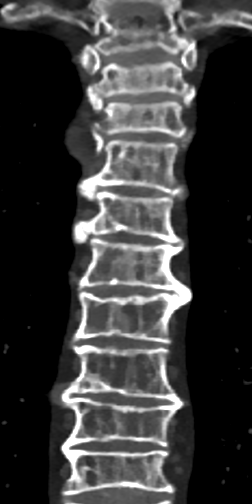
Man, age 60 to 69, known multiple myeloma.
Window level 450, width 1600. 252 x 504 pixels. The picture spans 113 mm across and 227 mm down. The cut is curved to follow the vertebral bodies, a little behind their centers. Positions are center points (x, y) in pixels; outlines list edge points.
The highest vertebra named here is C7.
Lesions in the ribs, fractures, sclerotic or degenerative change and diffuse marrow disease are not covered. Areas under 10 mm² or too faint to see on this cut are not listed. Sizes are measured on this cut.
Coronal CT reformat of the spine, 40 keV virtual monoenergetic image; low-dose technique without contrast.
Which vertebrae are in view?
The image shows C7 to T10.
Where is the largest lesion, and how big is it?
Focal osteolytic lesion, 32 mm, seen as 2 separate areas, of which the first was measured, outline (89, 354) (107, 354) (110, 357) (126, 356) (132, 366) (136, 356) (142, 354) (146, 357) (144, 366) (152, 364) (155, 373) (154, 375) (147, 374) (149, 380) (145, 388) (140, 388) (135, 381) (127, 380) (120, 387) (113, 386) (102, 377) (88, 371) and center (154, 389).
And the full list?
- Focal osteolytic lesion, 8 mm, at center (138, 21).
- Focal osteolytic lesion, 4 mm, at center (169, 81).
- Focal osteolytic lesion, 7 mm, seen as 2 separate areas, of which the first was measured, center (128, 117) and center (147, 115).
- Focal osteolytic lesion, 9 mm, at center (172, 119).
- Focal osteolytic lesion, 6 mm, at center (116, 152).
- Focal osteolytic lesion, 4 mm, at center (136, 174).
- Focal osteolytic lesion, 7 mm, at center (162, 160).
- Focal osteolytic lesion, 10 mm, seen as 2 separate areas, of which the first was measured, center (143, 214) and center (157, 224).
- Focal osteolytic lesion, 13 mm, at center (109, 261).
- Focal osteolytic lesion, 6 mm, at center (139, 272).
- Focal osteolytic lesion, 20 mm, seen as 2 separate areas, of which the first was measured, center (142, 316) and center (97, 316).
- Focal osteolytic lesion, 32 mm, seen as 2 separate areas, of which the first was measured, outline (89, 354) (107, 354) (110, 357) (126, 356) (132, 366) (136, 356) (142, 354) (146, 357) (144, 366) (152, 364) (155, 373) (154, 375) (147, 374) (149, 380) (145, 388) (140, 388) (135, 381) (127, 380) (120, 387) (113, 386) (102, 377) (88, 371) and center (154, 389).
- Focal osteolytic lesion, 18 mm, seen as 2 separate areas, of which the first was measured, center (143, 423) and center (99, 421).
- Focal osteolytic lesion, 12 mm, seen as 2 separate areas, of which the first was measured, center (135, 468) and center (90, 477).